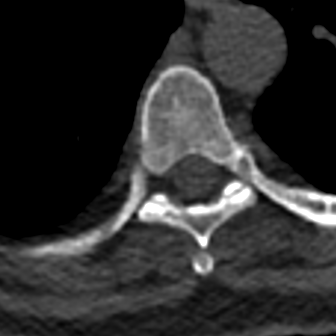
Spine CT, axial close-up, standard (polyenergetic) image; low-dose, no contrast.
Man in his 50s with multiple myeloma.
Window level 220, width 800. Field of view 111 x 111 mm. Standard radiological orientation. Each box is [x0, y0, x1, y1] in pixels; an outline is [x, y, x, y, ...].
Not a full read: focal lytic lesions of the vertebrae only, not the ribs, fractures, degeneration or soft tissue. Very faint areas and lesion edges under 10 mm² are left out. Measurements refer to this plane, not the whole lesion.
The slice lies in the thoracic spine.
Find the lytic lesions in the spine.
No lytic lesion is recorded on this cut.